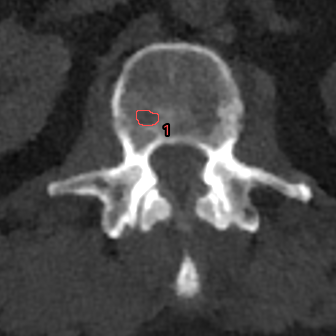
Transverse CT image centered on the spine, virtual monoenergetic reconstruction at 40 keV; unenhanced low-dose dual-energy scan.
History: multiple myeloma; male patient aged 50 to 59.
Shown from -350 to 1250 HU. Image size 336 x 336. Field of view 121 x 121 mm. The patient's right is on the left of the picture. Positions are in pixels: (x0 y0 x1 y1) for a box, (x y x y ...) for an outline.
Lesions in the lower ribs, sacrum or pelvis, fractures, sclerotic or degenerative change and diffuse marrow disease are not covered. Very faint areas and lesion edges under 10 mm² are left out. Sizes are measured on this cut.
Lumbar spine.
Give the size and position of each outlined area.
1. 0.8 x 0.5 cm focal lytic lesion, at (137 111 157 124).